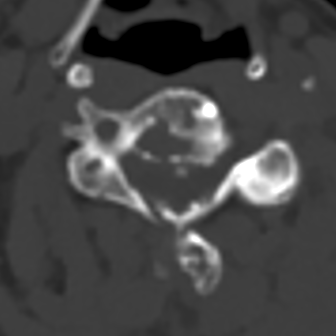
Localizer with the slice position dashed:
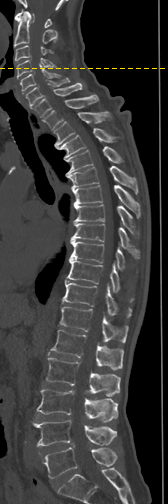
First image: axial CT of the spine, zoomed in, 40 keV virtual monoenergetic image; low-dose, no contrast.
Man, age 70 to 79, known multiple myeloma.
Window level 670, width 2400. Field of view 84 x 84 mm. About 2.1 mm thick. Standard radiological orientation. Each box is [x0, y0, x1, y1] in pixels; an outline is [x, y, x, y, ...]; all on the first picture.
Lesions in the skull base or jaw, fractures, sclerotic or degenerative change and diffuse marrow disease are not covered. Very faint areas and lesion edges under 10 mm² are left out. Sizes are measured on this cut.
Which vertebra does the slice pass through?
The slice cuts parts of C4 and C5.
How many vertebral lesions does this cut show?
One lytic lesion.
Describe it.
- 13 x 8 mm lytic lesion, at [139, 121, 190, 158].